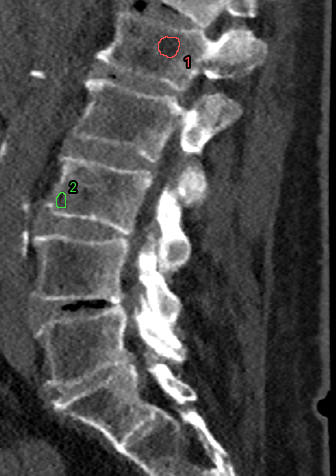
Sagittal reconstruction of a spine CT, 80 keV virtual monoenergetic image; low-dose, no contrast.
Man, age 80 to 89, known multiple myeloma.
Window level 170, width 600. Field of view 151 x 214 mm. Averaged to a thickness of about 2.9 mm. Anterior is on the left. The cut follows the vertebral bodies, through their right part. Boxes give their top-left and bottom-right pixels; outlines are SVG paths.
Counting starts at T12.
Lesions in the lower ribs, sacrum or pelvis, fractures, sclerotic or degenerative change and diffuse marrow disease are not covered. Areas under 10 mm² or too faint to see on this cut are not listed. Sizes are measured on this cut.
Vertebrae in view: T12 to L5.
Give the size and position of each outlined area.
1. 10 mm lytic lesion, at x1=159 y1=37 x2=178 y2=56.
2. Lytic lesion, 6 mm, at x1=57 y1=193 x2=64 y2=206.